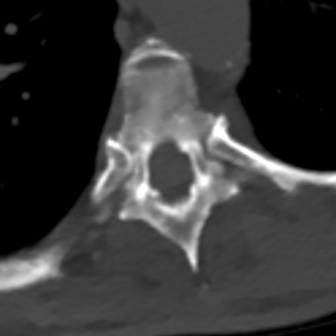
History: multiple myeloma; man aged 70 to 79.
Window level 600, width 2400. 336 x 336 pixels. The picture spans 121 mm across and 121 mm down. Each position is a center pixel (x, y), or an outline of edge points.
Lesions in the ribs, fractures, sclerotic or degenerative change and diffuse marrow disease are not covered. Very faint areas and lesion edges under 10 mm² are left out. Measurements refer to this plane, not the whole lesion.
Axial CT of the spine, zoomed in, 40 keV virtual monoenergetic image; non-contrast, dual-layer spectral CT.
Region: thoracic spine.
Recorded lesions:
9 x 6 mm lytic lesion, at center (132, 103).